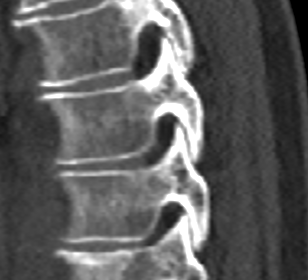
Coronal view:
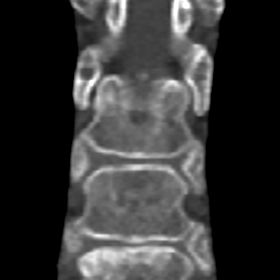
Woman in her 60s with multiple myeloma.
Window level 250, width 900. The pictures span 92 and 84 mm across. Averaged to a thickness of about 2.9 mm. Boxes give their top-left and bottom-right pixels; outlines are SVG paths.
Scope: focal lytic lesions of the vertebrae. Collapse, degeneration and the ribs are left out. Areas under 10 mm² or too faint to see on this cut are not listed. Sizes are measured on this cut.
Two enlarged CT reformats of a vertebra, sagittal then coronal, standard (polyenergetic) image; low-dose technique without contrast.
The pictures show the thoracic spine.
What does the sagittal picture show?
- 11 by 8 mm osteolytic lesion, at x1=122 y1=116 x2=147 y2=151.
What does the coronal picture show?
- 11 by 5 mm osteolytic lesion, at x1=166 y1=113 x2=183 y2=149.
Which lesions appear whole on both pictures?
Sagittal x1=122 y1=116 x2=147 y2=151 matches coronal x1=166 y1=113 x2=183 y2=149; AP 8 mm, transverse 5 mm, craniocaudal 11 mm.